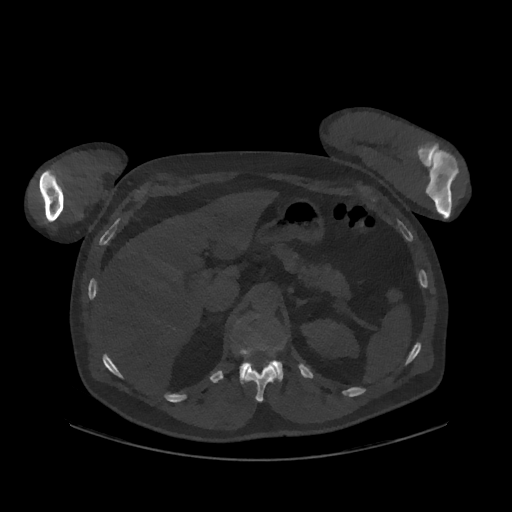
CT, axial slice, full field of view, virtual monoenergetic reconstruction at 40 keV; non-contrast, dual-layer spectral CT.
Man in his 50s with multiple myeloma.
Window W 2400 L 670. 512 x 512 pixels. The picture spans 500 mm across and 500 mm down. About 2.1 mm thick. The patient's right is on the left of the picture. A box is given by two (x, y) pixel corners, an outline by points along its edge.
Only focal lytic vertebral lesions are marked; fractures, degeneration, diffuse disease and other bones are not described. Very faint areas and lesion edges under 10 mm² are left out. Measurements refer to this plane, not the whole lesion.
Thoracic and lumbar spine.
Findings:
No lytic lesion was outlined on this cut.